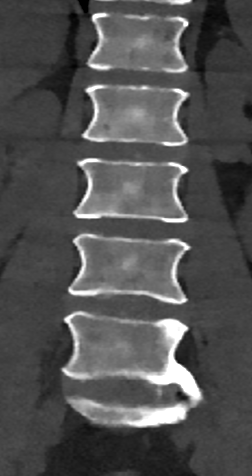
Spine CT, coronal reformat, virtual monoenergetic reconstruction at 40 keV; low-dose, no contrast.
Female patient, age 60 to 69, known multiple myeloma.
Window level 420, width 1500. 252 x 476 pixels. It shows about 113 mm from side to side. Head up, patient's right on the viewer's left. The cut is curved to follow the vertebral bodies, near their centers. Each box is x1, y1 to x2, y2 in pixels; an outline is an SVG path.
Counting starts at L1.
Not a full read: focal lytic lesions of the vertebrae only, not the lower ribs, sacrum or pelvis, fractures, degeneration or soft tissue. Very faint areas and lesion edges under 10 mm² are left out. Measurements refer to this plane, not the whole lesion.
The image shows L1 to L5.
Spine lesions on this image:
- 9 x 4 mm osteolytic lesion, at x1=164 y1=22 x2=174 y2=39.